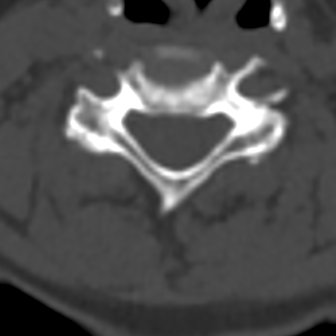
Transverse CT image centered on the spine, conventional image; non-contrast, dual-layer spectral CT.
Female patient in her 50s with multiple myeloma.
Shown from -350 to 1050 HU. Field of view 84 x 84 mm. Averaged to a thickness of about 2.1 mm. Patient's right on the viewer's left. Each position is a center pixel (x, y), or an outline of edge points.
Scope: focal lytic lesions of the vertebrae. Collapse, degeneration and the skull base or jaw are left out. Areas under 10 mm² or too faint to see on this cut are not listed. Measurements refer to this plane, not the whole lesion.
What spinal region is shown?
Cervical spine.
This is C5.
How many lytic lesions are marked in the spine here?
No lytic lesion is recorded on this cut.